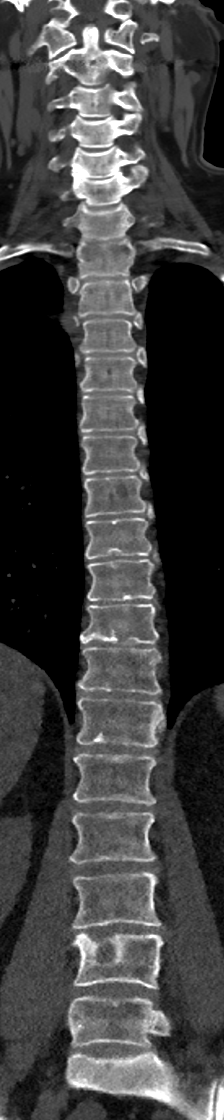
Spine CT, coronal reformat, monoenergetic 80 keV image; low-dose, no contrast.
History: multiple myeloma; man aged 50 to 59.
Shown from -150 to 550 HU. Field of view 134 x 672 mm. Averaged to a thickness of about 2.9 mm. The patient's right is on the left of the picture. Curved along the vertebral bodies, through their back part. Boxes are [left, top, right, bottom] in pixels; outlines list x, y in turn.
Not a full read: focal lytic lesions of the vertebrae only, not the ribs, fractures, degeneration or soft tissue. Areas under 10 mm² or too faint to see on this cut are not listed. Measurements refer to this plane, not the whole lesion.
The image shows C1 to L5.
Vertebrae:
C1: [29, 19, 159, 58]
C2: [46, 27, 133, 84]
C3: [47, 84, 142, 116]
C4: [49, 114, 141, 146]
C5: [49, 146, 144, 177]
C6: [60, 165, 147, 205]
C7: [63, 203, 161, 239]
T1: [77, 239, 134, 278]
T2: [78, 279, 134, 315]
T3: [80, 319, 135, 353]
T4: [80, 357, 136, 391]
T5: [80, 396, 137, 431]
T6: [81, 436, 139, 473]
T7: [85, 476, 146, 516]
T8: [85, 517, 152, 558]
T9: [88, 559, 155, 599]
T10: [80, 605, 159, 643]
T11: [78, 648, 160, 694]
T12: [77, 699, 162, 747]
L1: [73, 754, 155, 804]
L2: [70, 813, 155, 863]
L3: [73, 873, 160, 928]
L4: [73, 934, 162, 988]
L5: [68, 997, 168, 1046]
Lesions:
14 mm focal osteolytic lesion, at [65, 60, 85, 72]. Focal osteolytic lesion, 14 mm, seen as 2 separate areas, of which the first was measured, [81, 241, 101, 260] and [109, 245, 129, 254]. Focal osteolytic lesion, 6 mm, at [109, 494, 113, 502]. Focal osteolytic lesion, 9 mm, at [117, 483, 127, 497]. 9 mm focal osteolytic lesion, at [85, 893, 98, 905]. Focal osteolytic lesion, 12 mm, at [121, 1003, 139, 1017].
Total: six focal osteolytic lesions.